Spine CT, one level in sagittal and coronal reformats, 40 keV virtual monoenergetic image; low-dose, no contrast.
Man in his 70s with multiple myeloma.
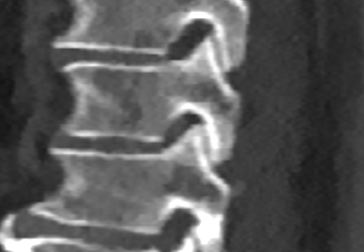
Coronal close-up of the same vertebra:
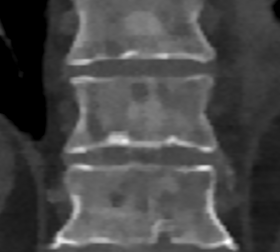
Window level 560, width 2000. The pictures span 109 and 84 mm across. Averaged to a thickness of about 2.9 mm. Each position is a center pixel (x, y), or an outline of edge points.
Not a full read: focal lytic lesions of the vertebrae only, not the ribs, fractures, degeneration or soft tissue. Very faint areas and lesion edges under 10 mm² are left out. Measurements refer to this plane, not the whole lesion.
Region: thoracic spine.
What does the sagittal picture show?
Osteolytic lesion, 5 by 3 mm, at center (142, 39). 8 by 6 mm osteolytic lesion, outline (125, 100) (137, 103) (141, 110) (141, 117) (133, 126) (122, 123) (129, 117) (129, 112) (122, 105).
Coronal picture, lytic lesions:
Osteolytic lesion, 5 by 4 mm, at center (113, 47). 6 by 4 mm osteolytic lesion, at center (183, 25). 8 by 5 mm osteolytic lesion, outline (92, 113) (106, 132) (100, 140) (94, 140) (89, 131) (88, 123). Osteolytic lesion, 5 by 4 mm, at center (139, 91).
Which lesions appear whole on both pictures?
The lesion at center (142, 39) (sagittal) is the one at center (113, 47) (coronal): 4 mm front to back, 4 mm side to side, 4 mm tall.
The lesion at center (131, 113) (sagittal) is the one at center (97, 126) (coronal): 6 mm front to back, 6 mm side to side, 8 mm tall.